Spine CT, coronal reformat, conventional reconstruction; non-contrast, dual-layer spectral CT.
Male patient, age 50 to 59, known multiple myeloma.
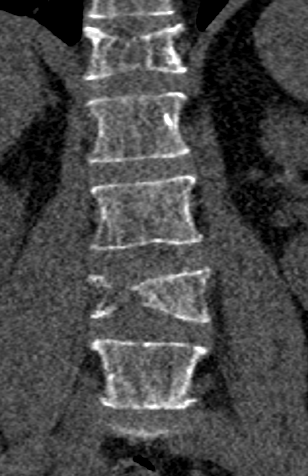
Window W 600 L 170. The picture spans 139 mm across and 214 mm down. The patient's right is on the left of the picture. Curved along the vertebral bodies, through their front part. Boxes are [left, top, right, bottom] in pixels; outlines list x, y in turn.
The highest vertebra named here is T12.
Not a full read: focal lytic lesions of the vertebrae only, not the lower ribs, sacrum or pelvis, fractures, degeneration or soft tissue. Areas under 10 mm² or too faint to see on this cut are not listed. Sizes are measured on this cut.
Vertebrae in view: T12 to L5.
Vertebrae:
T12: [88, 0, 173, 17]; L1: [84, 25, 185, 79]; L2: [87, 92, 190, 162]; L3: [90, 176, 202, 249]; L4: [88, 269, 210, 321]; L5: [92, 339, 206, 408]
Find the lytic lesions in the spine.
- 13 x 10 mm focal osteolytic lesion, in 3 parts (size of the first), [125, 38, 147, 65], [149, 37, 168, 66] and [109, 41, 124, 66]; attenuation near 60 HU.
- 12 x 7 mm focal osteolytic lesion, at [148, 99, 163, 124]; attenuation near 60 HU.
- 19 x 15 mm focal osteolytic lesion, in 2 parts (size of the first), [121, 207, 153, 243] and [101, 218, 116, 245]; attenuation near 60 HU.
- 21 x 12 mm focal osteolytic lesion, in 4 parts (size of the first), [103, 285, 147, 311], [193, 294, 202, 315], [166, 282, 180, 297] and [158, 294, 167, 306]; attenuation near 50 HU.
- 6 x 3 mm focal osteolytic lesion, at [131, 378, 140, 388].